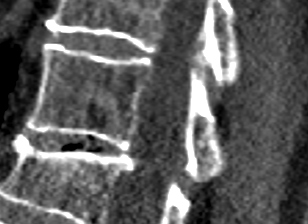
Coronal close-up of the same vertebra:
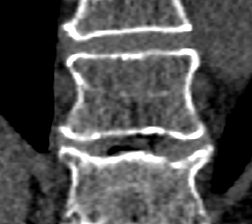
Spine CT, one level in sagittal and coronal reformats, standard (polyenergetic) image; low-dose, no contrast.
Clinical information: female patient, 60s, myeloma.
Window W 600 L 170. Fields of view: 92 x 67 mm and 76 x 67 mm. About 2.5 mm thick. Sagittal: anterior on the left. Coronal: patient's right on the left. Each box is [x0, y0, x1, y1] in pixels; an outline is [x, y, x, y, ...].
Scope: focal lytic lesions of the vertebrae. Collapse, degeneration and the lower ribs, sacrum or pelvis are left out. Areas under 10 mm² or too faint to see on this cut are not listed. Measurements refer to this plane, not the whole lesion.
Region: thoracic spine.
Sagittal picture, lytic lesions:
[{"label": "lytic lesion", "size": "8 mm", "location": "[86, 102, 105, 127]"}]
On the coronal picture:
[{"label": "lytic lesion", "size": "8 mm", "location": "[127, 101, 139, 126]"}]
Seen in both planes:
Sagittal [86, 102, 105, 127] matches coronal [127, 101, 139, 126]; AP 6 mm, transverse 4 mm, craniocaudal 8 mm.